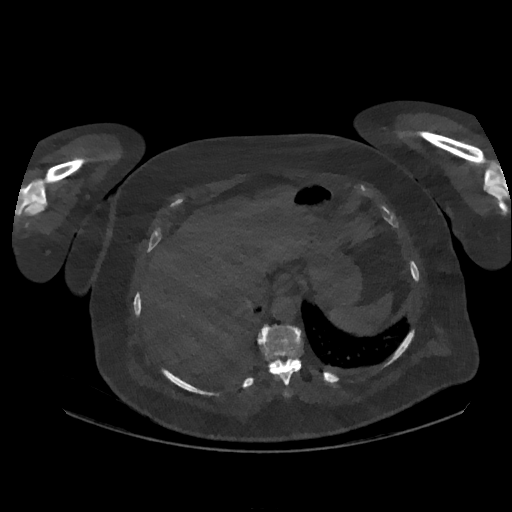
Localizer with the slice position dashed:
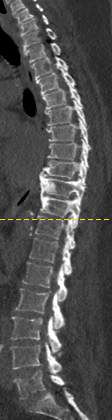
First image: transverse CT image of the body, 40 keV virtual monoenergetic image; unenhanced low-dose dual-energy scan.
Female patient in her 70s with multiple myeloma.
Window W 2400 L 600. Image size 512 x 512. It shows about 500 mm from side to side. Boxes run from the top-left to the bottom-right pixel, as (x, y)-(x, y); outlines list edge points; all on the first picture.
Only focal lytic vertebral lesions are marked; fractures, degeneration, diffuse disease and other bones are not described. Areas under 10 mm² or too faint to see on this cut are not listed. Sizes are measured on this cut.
Levels in the slice: T10 and T11.
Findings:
No lytic lesion is recorded on this cut.